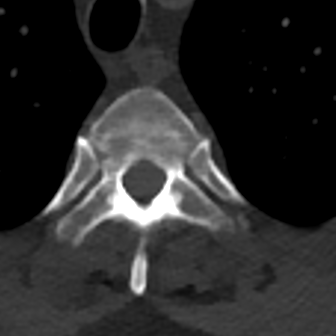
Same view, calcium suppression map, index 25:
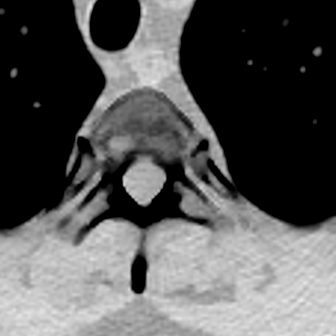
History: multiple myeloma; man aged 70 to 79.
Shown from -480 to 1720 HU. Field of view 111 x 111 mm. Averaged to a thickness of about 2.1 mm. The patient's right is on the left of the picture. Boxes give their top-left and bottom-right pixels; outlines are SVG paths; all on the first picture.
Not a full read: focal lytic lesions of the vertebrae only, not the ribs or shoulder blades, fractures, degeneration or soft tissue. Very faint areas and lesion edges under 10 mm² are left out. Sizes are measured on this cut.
First image: transverse CT image centered on the spine, monoenergetic 40 keV image; low-dose technique without contrast.
The slice lies in the thoracic spine.
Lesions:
No focal lytic lesion is marked on this image.